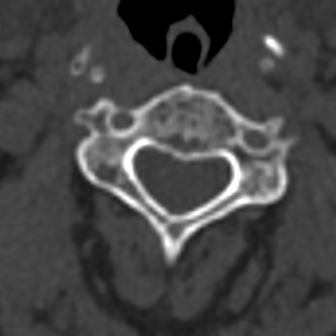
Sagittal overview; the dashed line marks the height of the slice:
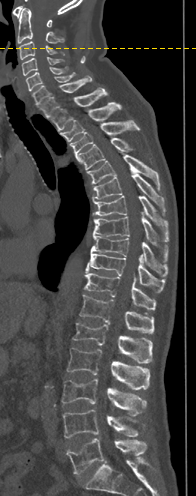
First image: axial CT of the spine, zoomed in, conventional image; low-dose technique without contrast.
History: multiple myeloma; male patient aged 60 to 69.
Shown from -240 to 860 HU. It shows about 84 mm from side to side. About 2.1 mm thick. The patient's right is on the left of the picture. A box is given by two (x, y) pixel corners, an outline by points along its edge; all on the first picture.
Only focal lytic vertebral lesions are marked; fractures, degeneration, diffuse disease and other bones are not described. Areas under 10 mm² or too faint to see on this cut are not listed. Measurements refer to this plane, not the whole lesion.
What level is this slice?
The slice passes through C3.
The vertebra's cross-section is at (75, 83)-(292, 261).
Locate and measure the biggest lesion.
Focal osteolytic lesion, 11 x 4 mm, at (162, 134)-(206, 152).
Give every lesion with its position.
- Focal osteolytic lesion, 11 x 4 mm, at (162, 134)-(206, 152).
- Focal osteolytic lesion, 5 x 2 mm, at (216, 118)-(232, 132).